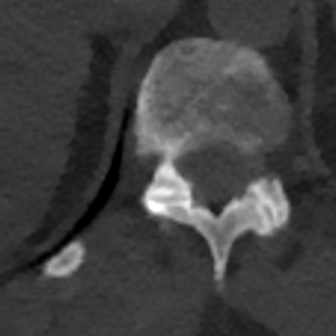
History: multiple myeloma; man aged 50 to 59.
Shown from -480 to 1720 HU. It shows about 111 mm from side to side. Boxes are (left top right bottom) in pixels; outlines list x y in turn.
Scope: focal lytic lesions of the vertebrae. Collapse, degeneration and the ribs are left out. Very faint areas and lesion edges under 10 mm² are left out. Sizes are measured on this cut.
Axial CT slice, enlarged on the vertebra, monoenergetic 40 keV image; non-contrast, dual-layer spectral CT.
Region: thoracic spine.
The slice cuts parts of T11 and T12.
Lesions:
No lytic lesion is recorded on this cut.